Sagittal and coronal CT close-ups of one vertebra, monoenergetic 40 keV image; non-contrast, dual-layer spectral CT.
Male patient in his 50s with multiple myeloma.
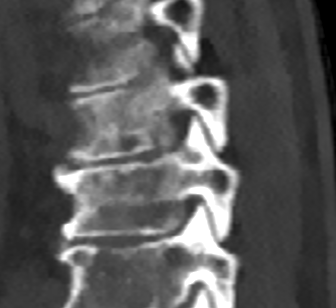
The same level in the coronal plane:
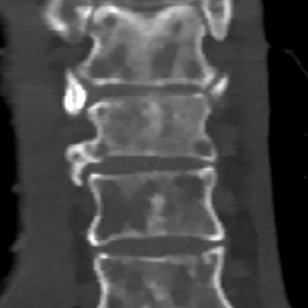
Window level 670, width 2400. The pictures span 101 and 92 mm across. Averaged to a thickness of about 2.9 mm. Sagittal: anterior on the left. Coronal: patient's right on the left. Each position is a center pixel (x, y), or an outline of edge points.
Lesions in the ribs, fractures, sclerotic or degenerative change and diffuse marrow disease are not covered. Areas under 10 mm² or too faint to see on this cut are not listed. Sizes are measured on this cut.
The pictures show the thoracic spine.
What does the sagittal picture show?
- Lytic lesion, 5 x 4 mm, at center (128, 144).
- Lytic lesion, 12 x 7 mm, at center (148, 215).
- Lytic lesion, 16 x 11 mm, seen as 2 separate areas, of which the first was measured, center (106, 279) and outline (170, 248) (182, 248) (187, 254) (186, 261) (170, 272) (171, 286) (175, 289) (173, 291) (166, 287) (160, 288) (159, 273) (156, 269) (169, 263) (166, 251).
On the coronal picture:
Lytic lesion, 13 x 10 mm, at center (111, 61).
Lytic lesion, 11 x 6 mm, seen as 2 separate areas, of which the first was measured, center (164, 59) and center (192, 68).
Lytic lesion, 5 x 4 mm, at center (203, 148).
Lytic lesion, 24 x 17 mm, seen as 2 separate areas, of which the first was measured, center (126, 208) and center (189, 189).
Lytic lesion, 12 x 6 mm, seen as 2 separate areas, of which the first was measured, center (180, 285) and center (137, 286).
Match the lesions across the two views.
The lesion at center (128, 144) (sagittal) is the one at center (203, 148) (coronal): 5 mm front to back, 4 mm side to side, 4 mm tall.